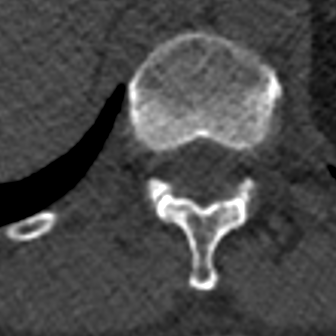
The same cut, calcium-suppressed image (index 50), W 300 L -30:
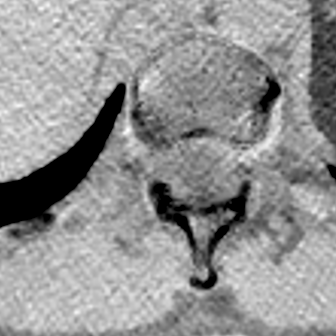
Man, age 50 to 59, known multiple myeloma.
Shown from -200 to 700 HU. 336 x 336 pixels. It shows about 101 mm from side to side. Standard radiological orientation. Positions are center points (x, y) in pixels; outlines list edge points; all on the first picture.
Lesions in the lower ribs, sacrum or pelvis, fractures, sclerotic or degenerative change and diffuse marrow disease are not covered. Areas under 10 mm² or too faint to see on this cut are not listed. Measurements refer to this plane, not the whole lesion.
Top picture: axial CT slice, enlarged on the vertebra, conventional reconstruction; non-contrast, dual-layer spectral CT.
Thoracic and lumbar spine.
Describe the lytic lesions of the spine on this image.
No lytic lesion is recorded on this cut.